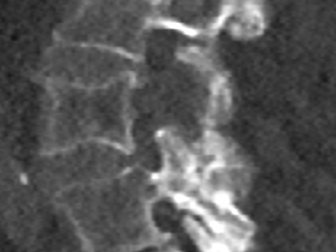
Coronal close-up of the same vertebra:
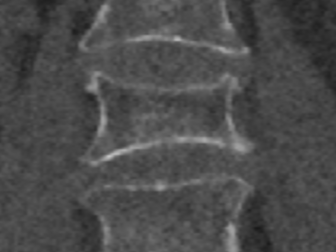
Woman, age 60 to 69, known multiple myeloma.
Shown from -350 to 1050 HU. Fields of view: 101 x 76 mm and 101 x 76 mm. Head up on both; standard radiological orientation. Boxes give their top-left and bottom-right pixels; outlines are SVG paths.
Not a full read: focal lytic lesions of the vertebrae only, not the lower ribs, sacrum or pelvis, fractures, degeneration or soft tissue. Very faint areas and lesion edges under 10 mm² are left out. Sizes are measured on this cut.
Sagittal and coronal CT close-ups of one vertebra, conventional image; low-dose technique without contrast.
The pictures show the lumbar spine.
Centered on L4. Neighbors in view: L2, L3 and L5.
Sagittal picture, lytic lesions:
Lytic lesion, 10 mm, at x1=89 y1=99 x2=116 y2=129.
Lytic lesion, 9 mm, at x1=101 y1=197 x2=125 y2=218.
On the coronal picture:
Lytic lesion, partly visible, outline M117 0L138 1L133 10L124 8L119 14L121 28L115 32L110 20L114 10L121 7Z.
Lytic lesion, 10 mm, at x1=204 y1=97 x2=224 y2=129.
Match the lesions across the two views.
Sagittal x1=89 y1=99 x2=116 y2=129 matches coronal x1=204 y1=97 x2=224 y2=129; AP 8 mm, transverse 6 mm, craniocaudal 10 mm.